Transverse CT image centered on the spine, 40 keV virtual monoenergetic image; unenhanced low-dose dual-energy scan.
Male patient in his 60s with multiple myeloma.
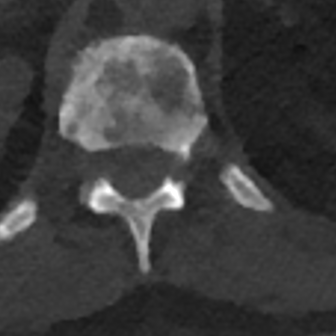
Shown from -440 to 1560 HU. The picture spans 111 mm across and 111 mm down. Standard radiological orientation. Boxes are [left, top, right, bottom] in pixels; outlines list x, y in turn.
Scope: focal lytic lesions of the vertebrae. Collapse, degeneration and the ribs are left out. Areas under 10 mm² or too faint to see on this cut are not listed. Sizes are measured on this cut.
Thoracic spine.
Vertebra: [59, 36, 206, 271].
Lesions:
[{"label": "focal lytic lesion", "size": "1.3 x 1.1 cm", "location": "[151, 72, 183, 111]"}]